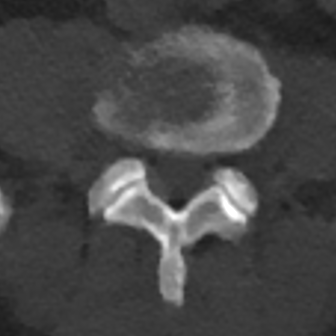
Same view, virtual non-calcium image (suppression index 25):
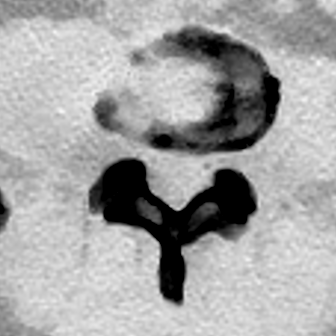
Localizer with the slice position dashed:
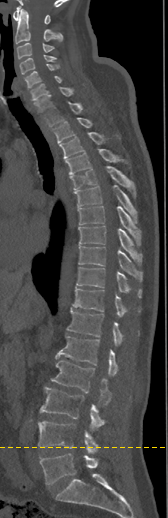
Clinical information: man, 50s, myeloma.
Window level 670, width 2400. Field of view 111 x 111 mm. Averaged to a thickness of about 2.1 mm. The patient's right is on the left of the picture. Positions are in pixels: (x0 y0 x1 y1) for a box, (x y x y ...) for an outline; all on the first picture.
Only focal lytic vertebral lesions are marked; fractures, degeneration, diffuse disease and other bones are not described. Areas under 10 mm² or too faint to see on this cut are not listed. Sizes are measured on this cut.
First image: axial CT of the spine, zoomed in, monoenergetic 40 keV image; low-dose, no contrast.
Levels in the slice: L4 and L5.
Vertebra: (104 31 280 302).
Lesions:
No lytic lesion is recorded on this cut.